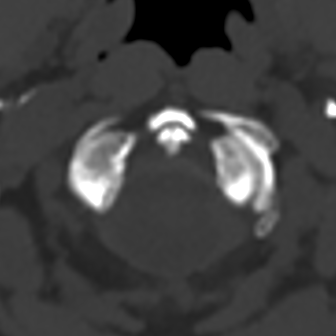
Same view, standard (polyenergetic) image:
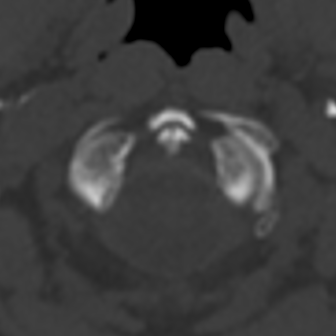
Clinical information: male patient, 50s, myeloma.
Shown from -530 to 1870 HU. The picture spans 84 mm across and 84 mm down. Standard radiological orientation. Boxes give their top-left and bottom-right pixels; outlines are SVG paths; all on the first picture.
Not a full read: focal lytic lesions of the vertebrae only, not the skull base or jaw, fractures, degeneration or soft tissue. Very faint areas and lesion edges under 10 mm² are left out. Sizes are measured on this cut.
Top picture: transverse CT image centered on the spine, 40 keV virtual monoenergetic image; unenhanced low-dose dual-energy scan.
The slice passes through C1.
Vertebra: x1=150 y1=108 x2=275 y2=216.
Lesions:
No lytic lesion is recorded on this cut.